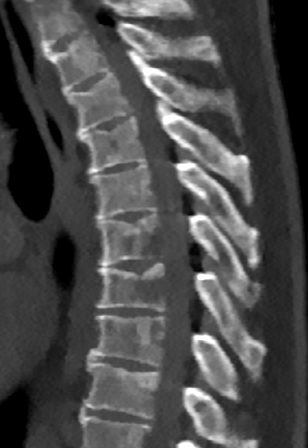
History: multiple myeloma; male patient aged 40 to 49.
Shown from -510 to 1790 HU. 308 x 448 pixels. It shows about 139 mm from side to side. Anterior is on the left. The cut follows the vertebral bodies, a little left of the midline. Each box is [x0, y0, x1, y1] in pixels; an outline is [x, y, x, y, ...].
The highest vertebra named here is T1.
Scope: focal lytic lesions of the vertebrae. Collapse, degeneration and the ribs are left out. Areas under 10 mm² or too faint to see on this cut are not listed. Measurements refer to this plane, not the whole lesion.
Sagittal CT reformat of the spine, 40 keV virtual monoenergetic image; non-contrast, dual-layer spectral CT.
The image shows T1 to T10.
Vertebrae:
T1: [33, 0, 192, 49]
T2: [44, 23, 218, 92]
T3: [67, 52, 234, 134]
T4: [80, 103, 251, 203]
T5: [91, 161, 257, 265]
T6: [98, 213, 245, 298]
T7: [98, 264, 264, 379]
T8: [89, 315, 236, 397]
T9: [83, 364, 255, 447]
T10: [80, 414, 198, 447]
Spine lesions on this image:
6 x 3 mm lytic lesion, at [107, 228, 113, 240]. Lytic lesion, 17 x 9 mm, in 2 parts (size of the first), outline [157, 225, 164, 226, 158, 236, 160, 240, 160, 256, 143, 257, 141, 253, 150, 242, 150, 236, 154, 234] and [124, 237, 133, 253]. 18 x 11 mm lytic lesion, outline [157, 277, 166, 278, 165, 296, 155, 302, 131, 297, 137, 293, 135, 290, 135, 283, 138, 279, 153, 280]. 9 x 5 mm lytic lesion, at [150, 321, 162, 340]. Partly shown lytic lesion, at [142, 432, 152, 447].
Summary: five lytic lesions.